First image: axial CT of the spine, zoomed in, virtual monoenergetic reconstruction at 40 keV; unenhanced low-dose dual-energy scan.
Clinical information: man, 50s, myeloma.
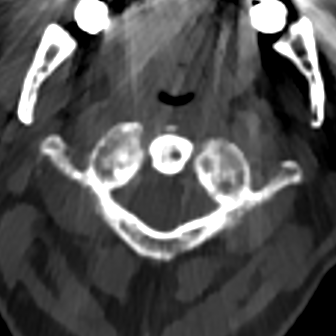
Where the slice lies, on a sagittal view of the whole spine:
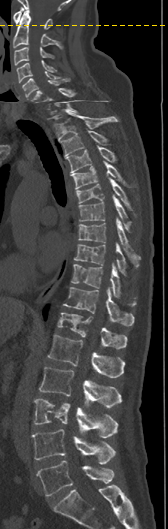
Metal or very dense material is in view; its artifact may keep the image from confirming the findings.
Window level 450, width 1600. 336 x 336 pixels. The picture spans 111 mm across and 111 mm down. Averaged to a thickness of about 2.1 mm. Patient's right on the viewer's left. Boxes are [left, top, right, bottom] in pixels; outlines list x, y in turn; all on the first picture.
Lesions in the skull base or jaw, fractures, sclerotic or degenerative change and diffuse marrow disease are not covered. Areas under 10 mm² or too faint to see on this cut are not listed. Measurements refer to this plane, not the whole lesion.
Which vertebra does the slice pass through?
The slice cuts parts of C1 and C2.
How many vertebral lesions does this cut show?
No lytic lesion is recorded on this cut.